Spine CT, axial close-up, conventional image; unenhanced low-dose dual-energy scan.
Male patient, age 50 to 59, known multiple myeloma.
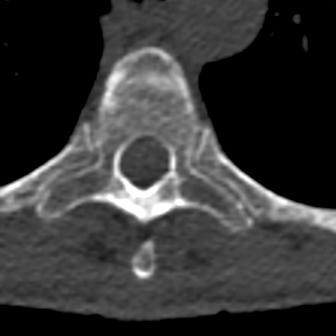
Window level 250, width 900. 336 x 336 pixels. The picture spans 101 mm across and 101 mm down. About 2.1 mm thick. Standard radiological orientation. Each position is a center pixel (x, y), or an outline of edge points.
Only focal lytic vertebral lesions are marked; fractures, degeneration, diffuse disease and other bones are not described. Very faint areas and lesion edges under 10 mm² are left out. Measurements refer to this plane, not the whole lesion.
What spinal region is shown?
Region: thoracic spine.
The slice cuts parts of T4 and T5.
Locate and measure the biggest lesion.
No lytic lesion is recorded on this cut.